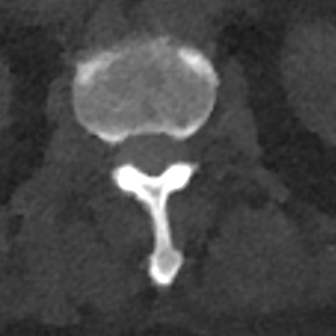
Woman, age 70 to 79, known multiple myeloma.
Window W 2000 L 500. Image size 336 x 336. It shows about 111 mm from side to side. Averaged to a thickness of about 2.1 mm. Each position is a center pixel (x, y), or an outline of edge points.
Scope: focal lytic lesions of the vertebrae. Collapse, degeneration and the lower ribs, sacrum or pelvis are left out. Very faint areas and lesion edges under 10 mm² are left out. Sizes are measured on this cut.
Transverse CT image centered on the spine, monoenergetic 40 keV image; non-contrast, dual-layer spectral CT.
Lumbar spine.
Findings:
No focal lytic lesion is marked on this image.